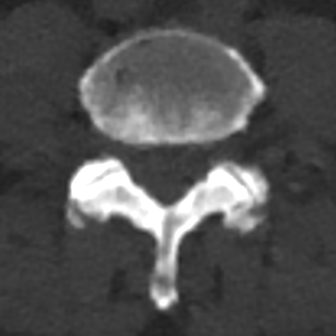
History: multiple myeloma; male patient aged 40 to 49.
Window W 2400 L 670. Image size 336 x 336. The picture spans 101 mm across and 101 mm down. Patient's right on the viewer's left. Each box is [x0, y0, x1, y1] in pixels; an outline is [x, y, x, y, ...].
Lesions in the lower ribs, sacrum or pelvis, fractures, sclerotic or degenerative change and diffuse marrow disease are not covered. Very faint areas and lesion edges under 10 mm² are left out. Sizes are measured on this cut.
Spine CT, axial close-up, monoenergetic 40 keV image; low-dose, no contrast.
Lumbar spine.
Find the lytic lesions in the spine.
No focal lytic lesion is marked on this image.